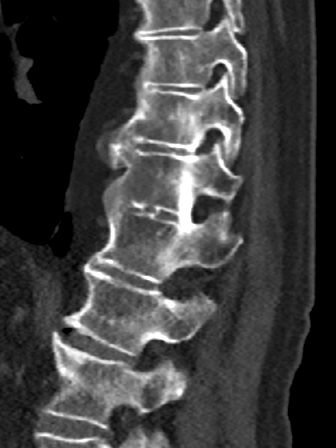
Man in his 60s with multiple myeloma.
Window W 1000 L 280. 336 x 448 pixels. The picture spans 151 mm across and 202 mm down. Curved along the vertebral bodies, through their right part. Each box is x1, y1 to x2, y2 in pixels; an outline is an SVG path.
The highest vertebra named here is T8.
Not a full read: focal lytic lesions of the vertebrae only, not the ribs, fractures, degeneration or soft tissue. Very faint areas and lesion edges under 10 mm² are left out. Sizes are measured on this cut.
Sagittal CT reformat of the spine, standard (polyenergetic) image; low-dose technique without contrast.
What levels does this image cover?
Vertebrae in view: T8 to L3.
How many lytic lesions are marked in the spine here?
Four lytic lesions.
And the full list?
24 mm lytic lesion, outline M152 156H164L174 161L166 169V173L162 165L156 168L157 170L151 184L149 197L144 199L138 198L130 189L139 186L135 182L132 172L137 167V164L141 162V158H149Z.
23 mm lytic lesion, at x1=117 y1=215 x2=164 y2=247.
25 mm lytic lesion, in 2 parts (size of the first), outline M113 288H125L133 296L140 295L144 301L149 302V305L144 304V308L140 306L135 307L133 298L129 299L127 296H122L120 298L121 303L125 304L131 311L127 317L129 321H126L125 316L117 317L113 315L107 318L101 315L97 308L94 307L95 298L100 292H109Z and x1=100 y1=321 x2=110 y2=339.
7 mm lytic lesion, at x1=143 y1=391 x2=155 y2=404.